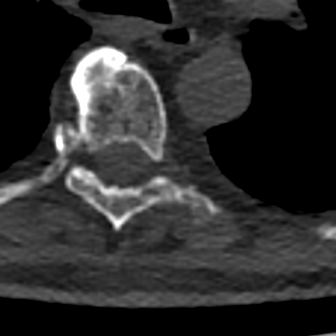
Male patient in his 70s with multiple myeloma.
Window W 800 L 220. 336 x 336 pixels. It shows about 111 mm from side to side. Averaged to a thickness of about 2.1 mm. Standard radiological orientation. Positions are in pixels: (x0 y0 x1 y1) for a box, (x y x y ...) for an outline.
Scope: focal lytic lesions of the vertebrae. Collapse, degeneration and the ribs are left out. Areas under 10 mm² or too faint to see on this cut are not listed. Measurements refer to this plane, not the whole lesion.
Axial CT of the spine, zoomed in, virtual monoenergetic reconstruction at 80 keV; low-dose technique without contrast.
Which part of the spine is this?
Region: thoracic spine.
The vertebra's cross-section is at (65 50 217 226).
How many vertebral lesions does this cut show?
One lytic lesion.
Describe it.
5 mm lytic lesion, at (98 103 111 114).